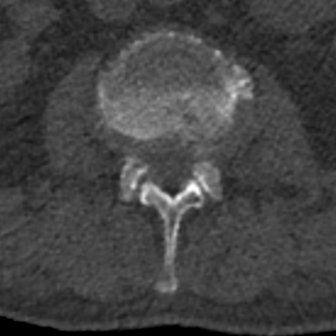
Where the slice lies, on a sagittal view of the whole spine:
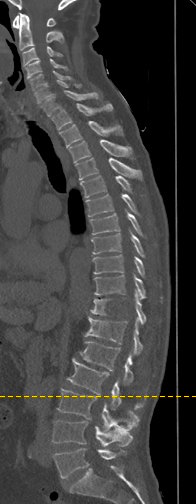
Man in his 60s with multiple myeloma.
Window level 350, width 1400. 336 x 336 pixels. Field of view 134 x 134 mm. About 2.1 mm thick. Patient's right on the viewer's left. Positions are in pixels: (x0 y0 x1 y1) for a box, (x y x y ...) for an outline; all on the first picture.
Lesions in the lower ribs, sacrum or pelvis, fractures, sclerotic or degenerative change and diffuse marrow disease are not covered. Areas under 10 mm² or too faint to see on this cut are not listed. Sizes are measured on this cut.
First image: axial CT of the spine, zoomed in, conventional image; unenhanced low-dose dual-energy scan.
The slice cuts parts of L2 and L3.
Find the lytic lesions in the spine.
No lytic lesion was outlined on this cut.